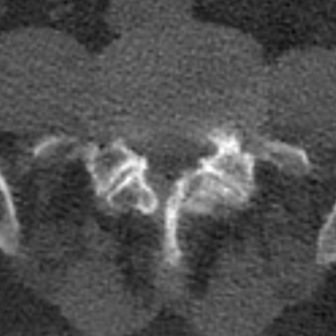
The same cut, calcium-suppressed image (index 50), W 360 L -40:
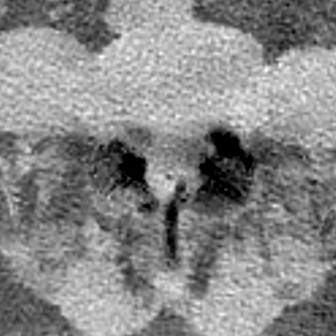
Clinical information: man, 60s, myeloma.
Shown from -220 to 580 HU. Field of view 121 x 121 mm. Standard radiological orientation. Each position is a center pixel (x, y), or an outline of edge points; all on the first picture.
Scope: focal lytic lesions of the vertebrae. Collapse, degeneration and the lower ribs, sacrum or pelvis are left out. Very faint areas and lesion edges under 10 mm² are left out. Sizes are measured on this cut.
Top picture: axial CT of the spine, zoomed in, 120 keV virtual monoenergetic image; low-dose, no contrast.
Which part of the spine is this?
Lumbar spine.
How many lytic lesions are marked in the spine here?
No lytic lesion was outlined on this cut.